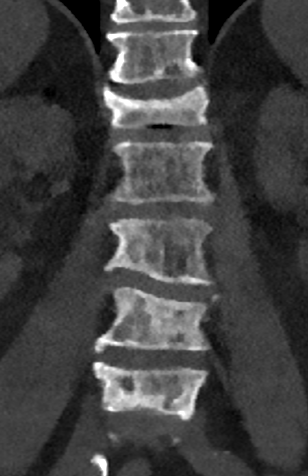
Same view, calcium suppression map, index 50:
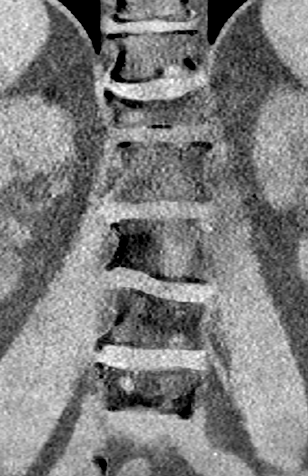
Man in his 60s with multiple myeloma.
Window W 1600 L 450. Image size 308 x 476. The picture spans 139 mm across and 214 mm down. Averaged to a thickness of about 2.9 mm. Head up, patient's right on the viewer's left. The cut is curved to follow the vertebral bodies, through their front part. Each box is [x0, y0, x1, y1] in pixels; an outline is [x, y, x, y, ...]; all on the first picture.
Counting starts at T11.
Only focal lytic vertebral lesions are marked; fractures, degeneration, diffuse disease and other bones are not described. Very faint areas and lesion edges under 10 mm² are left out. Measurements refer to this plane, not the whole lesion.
First image: coronal reconstruction of a spine CT, virtual monoenergetic reconstruction at 40 keV; non-contrast, dual-layer spectral CT.
Vertebrae in view: T11 to L5.
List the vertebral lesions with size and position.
8 x 5 mm focal osteolytic lesion, at [167, 64, 181, 77].
27 x 22 mm focal osteolytic lesion, in 2 parts (size of the first), outline [182, 222, 185, 228, 188, 228, 191, 223, 198, 227, 194, 262, 193, 256, 189, 254, 185, 260, 185, 273, 174, 277, 167, 274, 165, 249, 162, 240, 157, 239, 154, 241, 147, 232, 146, 227, 154, 224, 155, 229, 153, 232, 157, 234, 160, 226, 163, 225, 168, 232, 170, 244, 172, 246, 176, 243, 187, 250, 188, 239, 182, 232] and [147, 249, 159, 262].
23 x 15 mm focal osteolytic lesion, outline [139, 296, 144, 299, 144, 303, 138, 309, 138, 313, 143, 311, 146, 316, 150, 315, 153, 330, 147, 337, 143, 334, 142, 324, 139, 324, 137, 327, 128, 324, 127, 327, 129, 332, 126, 339, 124, 341, 120, 341, 118, 338, 115, 339, 113, 337, 114, 330, 127, 314, 138, 305].
6 x 4 mm focal osteolytic lesion, at [171, 333, 183, 341].
8 x 6 mm focal osteolytic lesion, at [119, 377, 135, 390].
19 x 14 mm focal osteolytic lesion, outline [151, 375, 158, 380, 162, 375, 168, 375, 169, 377, 174, 375, 177, 376, 177, 383, 181, 388, 181, 393, 172, 400, 171, 410, 165, 407, 169, 388, 167, 387, 163, 394, 158, 392, 152, 393, 152, 384, 147, 380, 147, 377].